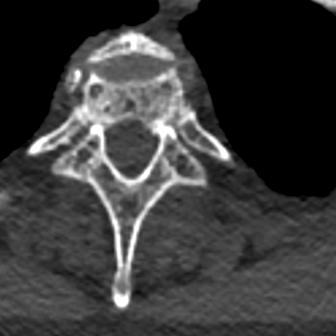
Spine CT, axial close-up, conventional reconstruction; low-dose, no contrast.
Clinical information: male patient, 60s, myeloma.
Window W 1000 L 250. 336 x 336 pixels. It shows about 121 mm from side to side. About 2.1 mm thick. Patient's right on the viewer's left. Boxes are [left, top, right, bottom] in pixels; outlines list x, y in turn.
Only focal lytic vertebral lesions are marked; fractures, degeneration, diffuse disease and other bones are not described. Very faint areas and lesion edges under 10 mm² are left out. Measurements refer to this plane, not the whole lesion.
Thoracic spine.
Lesions:
Lytic lesion, 5 x 3 mm, at [90, 85, 100, 97].
Summary: one lytic lesion.